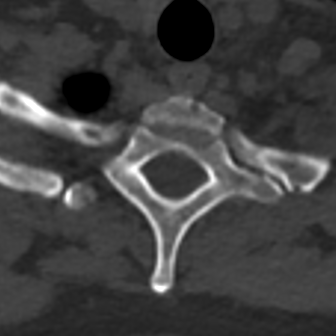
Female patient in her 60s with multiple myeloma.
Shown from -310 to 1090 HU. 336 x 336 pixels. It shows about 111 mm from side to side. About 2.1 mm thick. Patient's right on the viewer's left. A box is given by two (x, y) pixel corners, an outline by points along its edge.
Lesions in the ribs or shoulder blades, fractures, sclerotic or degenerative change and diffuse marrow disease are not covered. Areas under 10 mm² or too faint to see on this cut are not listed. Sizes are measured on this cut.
Axial CT slice, enlarged on the vertebra, standard (polyenergetic) image; unenhanced low-dose dual-energy scan.
Region: cervical and thoracic spine.
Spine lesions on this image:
No lytic lesion was outlined on this cut.